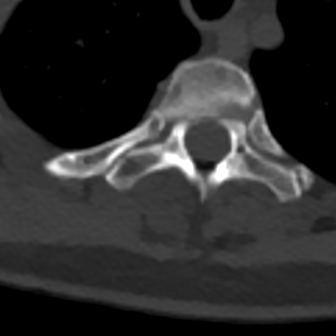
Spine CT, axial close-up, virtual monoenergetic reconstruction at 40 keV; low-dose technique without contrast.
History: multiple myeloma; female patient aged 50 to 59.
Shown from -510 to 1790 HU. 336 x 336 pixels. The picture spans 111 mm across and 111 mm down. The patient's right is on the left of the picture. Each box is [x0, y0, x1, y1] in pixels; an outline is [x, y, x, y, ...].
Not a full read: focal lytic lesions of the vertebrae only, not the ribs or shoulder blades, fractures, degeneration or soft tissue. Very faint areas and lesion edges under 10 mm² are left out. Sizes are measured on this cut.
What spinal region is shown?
Thoracic spine.
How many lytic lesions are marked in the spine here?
Two focal lytic lesions.
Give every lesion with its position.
- 6 by 3 mm focal lytic lesion, at [170, 83, 180, 97].
- 5 by 3 mm focal lytic lesion, at [215, 67, 225, 79].